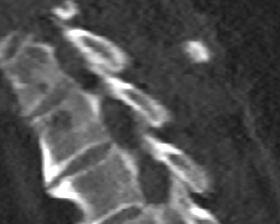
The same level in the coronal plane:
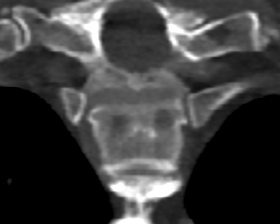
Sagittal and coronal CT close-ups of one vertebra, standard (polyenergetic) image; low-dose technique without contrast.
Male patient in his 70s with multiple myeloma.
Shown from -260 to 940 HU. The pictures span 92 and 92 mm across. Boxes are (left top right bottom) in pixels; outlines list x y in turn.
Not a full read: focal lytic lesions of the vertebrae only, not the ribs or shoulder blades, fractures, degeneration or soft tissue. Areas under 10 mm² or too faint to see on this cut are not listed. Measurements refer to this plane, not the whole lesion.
Region: cervical and thoracic spine.
Centered on T2. Also in view: C7, T1, T3 and T4.
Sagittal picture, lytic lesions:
[{"label": "focal lytic lesion", "size": "partly shown", "location": "outline (0 2 4 5 7 18 24 26 10 30 0 38)"},
{"label": "focal lytic lesion", "size": "7 mm", "location": "(51 111 71 130)"}]
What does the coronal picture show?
[{"label": "focal lytic lesion", "size": "6 mm", "location": "(110 115 126 133)"},
{"label": "focal lytic lesion", "size": "6 mm", "location": "(155 110 171 128)"}]
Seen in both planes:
The lesion at (51 111 71 130) (sagittal) is the one at (155 110 171 128) (coronal): 7 mm front to back, 5 mm side to side, 6 mm tall.